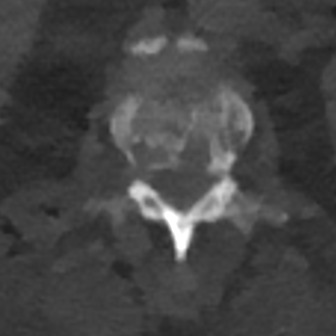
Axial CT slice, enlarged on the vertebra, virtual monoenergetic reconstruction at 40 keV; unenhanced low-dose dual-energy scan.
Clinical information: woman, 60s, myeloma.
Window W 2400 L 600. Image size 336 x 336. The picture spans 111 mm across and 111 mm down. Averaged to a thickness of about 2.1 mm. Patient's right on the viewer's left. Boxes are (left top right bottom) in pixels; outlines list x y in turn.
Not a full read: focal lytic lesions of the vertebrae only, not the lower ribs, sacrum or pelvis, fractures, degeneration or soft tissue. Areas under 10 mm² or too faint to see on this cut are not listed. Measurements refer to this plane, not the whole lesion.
The slice lies in the lumbar spine.
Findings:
- 12 by 10 mm focal lytic lesion, in 3 parts (size of the first), (179 136 209 171), (130 140 161 165) and (231 131 244 149).